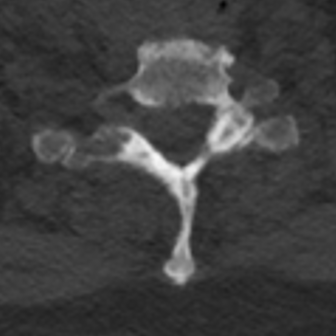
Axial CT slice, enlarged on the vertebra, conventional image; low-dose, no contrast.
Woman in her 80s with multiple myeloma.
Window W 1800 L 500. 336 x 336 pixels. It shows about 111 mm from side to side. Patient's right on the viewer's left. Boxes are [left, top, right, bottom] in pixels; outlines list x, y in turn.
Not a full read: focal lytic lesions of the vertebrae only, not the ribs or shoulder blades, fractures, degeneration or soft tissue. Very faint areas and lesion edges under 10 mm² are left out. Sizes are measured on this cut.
The slice lies in the cervical and thoracic spine.
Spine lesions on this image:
No lytic lesion was outlined on this cut.